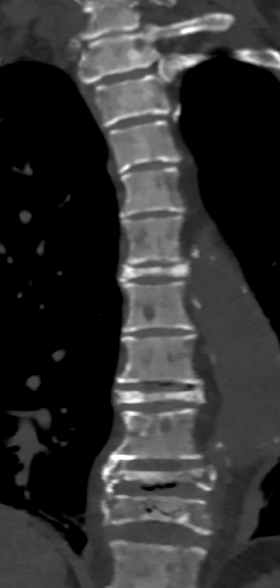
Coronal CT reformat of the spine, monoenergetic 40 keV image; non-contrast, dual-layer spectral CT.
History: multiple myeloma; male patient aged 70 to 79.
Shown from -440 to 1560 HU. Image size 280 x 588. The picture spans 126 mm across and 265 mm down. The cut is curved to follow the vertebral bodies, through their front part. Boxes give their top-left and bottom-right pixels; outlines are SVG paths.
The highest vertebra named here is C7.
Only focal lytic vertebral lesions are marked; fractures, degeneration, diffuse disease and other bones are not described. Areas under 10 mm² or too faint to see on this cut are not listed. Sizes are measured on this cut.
The image shows C7 to L1.
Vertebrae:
C7: x1=76 y1=0 x2=138 y2=38; T1: x1=78 y1=32 x2=157 y2=83; T2: x1=95 y1=76 x2=168 y2=126; T3: x1=108 y1=121 x2=179 y2=172; T4: x1=121 y1=168 x2=184 y2=215; T5: x1=123 y1=216 x2=181 y2=263; T6: x1=122 y1=262 x2=188 y2=280; T7: x1=124 y1=282 x2=192 y2=330; T8: x1=117 y1=335 x2=199 y2=383; T9: x1=117 y1=389 x2=203 y2=402; T10: x1=107 y1=409 x2=200 y2=466; T11: x1=102 y1=467 x2=216 y2=491; T12: x1=102 y1=492 x2=212 y2=533; L1: x1=106 y1=541 x2=205 y2=587
Recorded lesions:
6 x 5 mm osteolytic lesion, at x1=135 y1=39 x2=146 y2=49.
7 x 5 mm osteolytic lesion, at x1=163 y1=177 x2=175 y2=191.
7 x 4 mm osteolytic lesion, at x1=135 y1=230 x2=147 y2=243.
8 x 6 mm osteolytic lesion, at x1=143 y1=304 x2=155 y2=320.
5 x 3 mm osteolytic lesion, at x1=128 y1=430 x2=138 y2=437.
6 x 4 mm osteolytic lesion, at x1=161 y1=419 x2=170 y2=432.
9 x 5 mm osteolytic lesion, at x1=191 y1=472 x2=209 y2=482.
11 x 7 mm osteolytic lesion, at x1=188 y1=504 x2=203 y2=526.